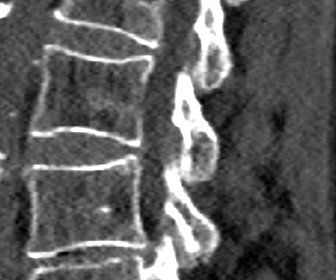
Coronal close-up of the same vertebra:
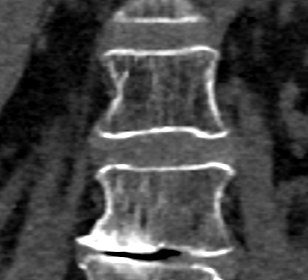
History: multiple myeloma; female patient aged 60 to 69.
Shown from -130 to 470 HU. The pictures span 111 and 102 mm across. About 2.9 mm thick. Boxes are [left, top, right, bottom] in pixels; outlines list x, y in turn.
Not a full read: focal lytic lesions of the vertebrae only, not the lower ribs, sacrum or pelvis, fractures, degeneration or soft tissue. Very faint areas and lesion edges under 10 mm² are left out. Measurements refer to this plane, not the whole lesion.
Two enlarged CT reformats of a vertebra, sagittal then coronal, conventional image; unenhanced low-dose dual-energy scan.
The pictures show the lumbar spine.
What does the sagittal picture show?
- 9 mm lytic lesion, outline [69, 78, 73, 78, 76, 89, 85, 101, 81, 102, 77, 98, 75, 103, 72, 103, 62, 92, 67, 87].
- 8 mm lytic lesion, at [95, 110, 114, 131].
- 16 mm lytic lesion, at [110, 177, 130, 224].
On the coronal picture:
- 14 mm lytic lesion, at [123, 61, 151, 103].
- 16 mm lytic lesion, in 2 parts (size of the first), outline [199, 86, 205, 89, 206, 98, 202, 114, 206, 121, 205, 124, 211, 128, 201, 129, 196, 125, 177, 125, 177, 121, 191, 121, 195, 118, 194, 89] and [179, 77, 189, 98].